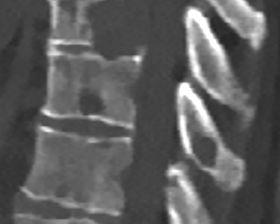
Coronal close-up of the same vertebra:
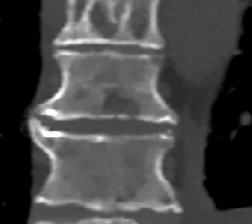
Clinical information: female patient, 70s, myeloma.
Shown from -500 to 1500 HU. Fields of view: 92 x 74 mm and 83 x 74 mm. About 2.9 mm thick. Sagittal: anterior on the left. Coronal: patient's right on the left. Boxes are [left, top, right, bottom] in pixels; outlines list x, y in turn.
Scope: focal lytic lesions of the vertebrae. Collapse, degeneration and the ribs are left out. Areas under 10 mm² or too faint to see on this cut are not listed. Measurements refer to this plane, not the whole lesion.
Sagittal and coronal CT close-ups of one vertebra, virtual monoenergetic reconstruction at 40 keV; non-contrast, dual-layer spectral CT.
Thoracic spine.
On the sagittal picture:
| Label | Size on this cut | Position |
|---|---|---|
| lytic lesion | partly shown | in 2 parts, [86, 0, 159, 40] and [59, 0, 76, 17] |
| lytic lesion | 10 x 8 mm | [80, 88, 104, 114] |
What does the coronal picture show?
| Finding | Size | Location |
|---|---|---|
| lytic lesion | 12 x 6 mm | in 3 parts (size of the first), [91, 4, 114, 36], [130, 8, 146, 37] and [73, 0, 84, 16] |
| lytic lesion | 5 x 4 mm | [74, 86, 87, 99] |
| lytic lesion | 12 x 9 mm | [103, 88, 138, 116] |
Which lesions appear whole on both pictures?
The lesion at [80, 88, 104, 114] (sagittal) is the one at [103, 88, 138, 116] (coronal): 8 mm front to back, 12 mm side to side, 9 mm tall.